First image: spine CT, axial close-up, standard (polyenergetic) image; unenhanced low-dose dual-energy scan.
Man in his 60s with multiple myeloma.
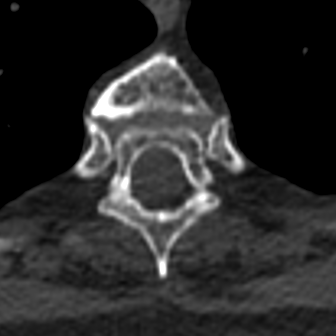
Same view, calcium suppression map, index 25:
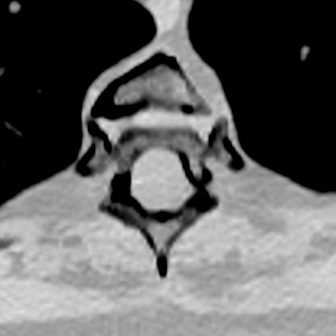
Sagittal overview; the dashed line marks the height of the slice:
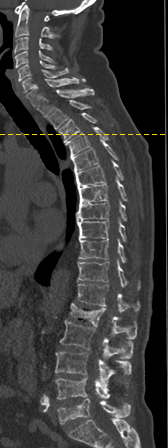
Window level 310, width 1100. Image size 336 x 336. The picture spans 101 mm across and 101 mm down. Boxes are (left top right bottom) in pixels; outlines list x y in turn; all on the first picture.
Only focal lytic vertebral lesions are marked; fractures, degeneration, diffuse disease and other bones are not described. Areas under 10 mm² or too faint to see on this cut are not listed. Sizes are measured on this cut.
Levels in the slice: T3 and T4.
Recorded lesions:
Lytic lesion, 8 x 4 mm, at (173 79 188 100).